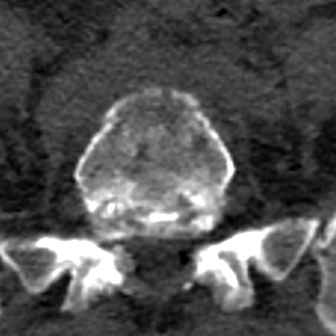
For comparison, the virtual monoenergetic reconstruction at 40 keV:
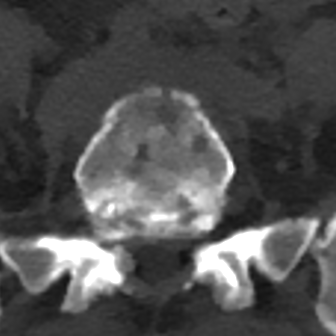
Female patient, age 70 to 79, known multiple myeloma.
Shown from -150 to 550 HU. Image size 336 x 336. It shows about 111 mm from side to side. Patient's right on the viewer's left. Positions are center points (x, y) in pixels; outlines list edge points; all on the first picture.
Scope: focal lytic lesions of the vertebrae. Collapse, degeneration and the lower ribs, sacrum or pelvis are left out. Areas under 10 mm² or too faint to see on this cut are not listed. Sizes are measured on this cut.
Top picture: axial CT of the spine, zoomed in, conventional reconstruction; low-dose technique without contrast.
Lumbar spine.
The slice passes through L5.
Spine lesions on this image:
Focal lytic lesion, 11 mm, seen as 2 separate areas, of which the first was measured, center (166, 120) and center (141, 152); attenuation near 50 HU.
Focal lytic lesion, 6 mm, at center (200, 143).